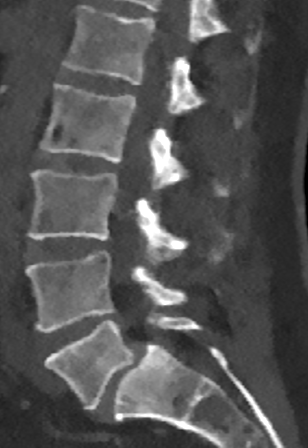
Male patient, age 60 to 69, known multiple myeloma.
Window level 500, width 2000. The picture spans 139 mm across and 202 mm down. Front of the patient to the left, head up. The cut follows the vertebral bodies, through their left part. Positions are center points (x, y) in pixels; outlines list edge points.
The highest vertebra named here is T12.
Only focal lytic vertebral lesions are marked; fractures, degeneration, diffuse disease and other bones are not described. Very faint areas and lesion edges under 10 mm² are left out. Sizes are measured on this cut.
Sagittal reconstruction of a spine CT, monoenergetic 40 keV image; low-dose technique without contrast.
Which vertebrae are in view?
The image shows T12 to L5.
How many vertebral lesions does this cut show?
Two lytic lesions.
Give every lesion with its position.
Lytic lesion, 8 x 5 mm, at center (58, 133).
Lytic lesion, 10 x 5 mm, at center (44, 221).